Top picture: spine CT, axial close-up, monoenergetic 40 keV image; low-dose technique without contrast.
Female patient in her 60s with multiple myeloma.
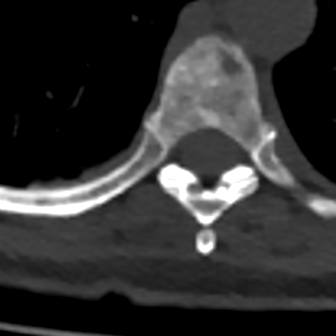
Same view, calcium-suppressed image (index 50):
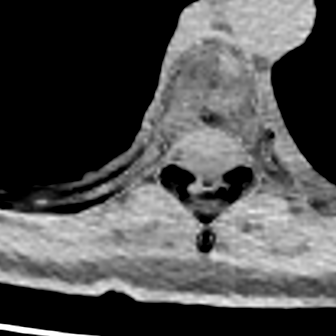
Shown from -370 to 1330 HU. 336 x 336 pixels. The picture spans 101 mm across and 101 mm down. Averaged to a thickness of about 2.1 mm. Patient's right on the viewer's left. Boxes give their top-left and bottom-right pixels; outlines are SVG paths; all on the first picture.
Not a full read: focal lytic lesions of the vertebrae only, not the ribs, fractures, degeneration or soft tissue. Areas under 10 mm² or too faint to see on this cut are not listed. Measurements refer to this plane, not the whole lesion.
The slice lies in the thoracic spine.
Vertebra: x1=154 y1=37 x2=266 y2=225.
Lesions:
0.7 x 0.5 cm focal lytic lesion, at x1=222 y1=54 x2=241 y2=74.
Summary: one focal lytic lesion.